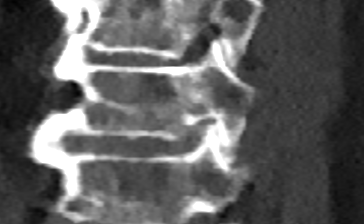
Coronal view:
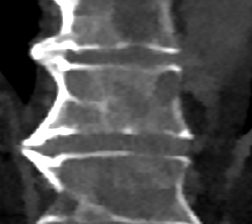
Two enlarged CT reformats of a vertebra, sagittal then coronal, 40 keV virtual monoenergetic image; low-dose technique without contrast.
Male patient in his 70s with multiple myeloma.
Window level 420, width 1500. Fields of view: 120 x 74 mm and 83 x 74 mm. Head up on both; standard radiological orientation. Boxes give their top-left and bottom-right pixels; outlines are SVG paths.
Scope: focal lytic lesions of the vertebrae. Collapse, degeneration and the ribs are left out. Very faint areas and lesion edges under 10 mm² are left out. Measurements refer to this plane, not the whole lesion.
Region: thoracic spine.
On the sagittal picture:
| Finding | Size | Location |
|---|---|---|
| osteolytic lesion | partly visible | x1=130 y1=0 x2=162 y2=16 |
| osteolytic lesion | 11 x 8 mm | x1=92 y1=72 x2=123 y2=98 |
| osteolytic lesion | 12 x 8 mm | x1=141 y1=74 x2=175 y2=100 |
| osteolytic lesion | 5 x 4 mm | x1=68 y1=200 x2=82 y2=211 |
| osteolytic lesion | 5 x 4 mm | x1=119 y1=176 x2=132 y2=189 |
| osteolytic lesion | 7 x 5 mm | x1=151 y1=164 x2=165 y2=185 |
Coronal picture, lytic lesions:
| Label | Size on this cut | Position |
|---|---|---|
| osteolytic lesion | partly visible | x1=102 y1=0 x2=159 y2=46 |
| osteolytic lesion | 11 x 9 mm | x1=65 y1=71 x2=92 y2=97 |
| osteolytic lesion | 12 x 6 mm | x1=158 y1=71 x2=175 y2=106 |
| osteolytic lesion | 8 x 7 mm | x1=55 y1=193 x2=77 y2=215 |
| osteolytic lesion | 4 x 3 mm | x1=114 y1=203 x2=127 y2=212 |
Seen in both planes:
Sagittal x1=92 y1=72 x2=123 y2=98 matches coronal x1=65 y1=71 x2=92 y2=97; AP 10 mm, transverse 9 mm, craniocaudal 9 mm.